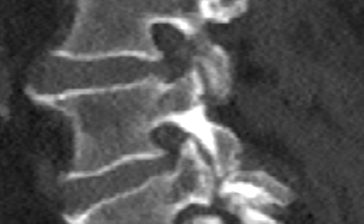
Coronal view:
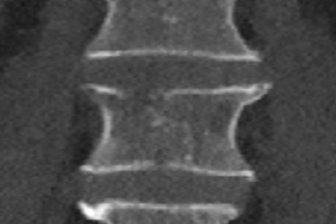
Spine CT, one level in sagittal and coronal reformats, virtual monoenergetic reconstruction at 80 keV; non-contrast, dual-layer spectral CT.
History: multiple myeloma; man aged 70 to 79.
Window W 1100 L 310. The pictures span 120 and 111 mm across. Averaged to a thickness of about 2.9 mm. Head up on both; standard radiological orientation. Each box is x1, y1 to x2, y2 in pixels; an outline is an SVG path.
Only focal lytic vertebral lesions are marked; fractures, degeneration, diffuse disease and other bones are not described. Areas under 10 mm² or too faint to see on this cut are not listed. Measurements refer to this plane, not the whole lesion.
Lumbar spine.
Centered on L4. Neighbors in view: L3 and L5.
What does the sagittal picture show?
Lytic lesion, 11 mm, at x1=80 y1=101 x2=103 y2=132.
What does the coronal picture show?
- Lytic lesion, 15 mm, at x1=106 y1=94 x2=151 y2=111.
- Lytic lesion, 11 mm, at x1=210 y1=102 x2=230 y2=131.
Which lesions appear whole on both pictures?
Sagittal x1=80 y1=101 x2=103 y2=132 matches coronal x1=210 y1=102 x2=230 y2=131; AP 8 mm, transverse 7 mm, craniocaudal 10 mm.